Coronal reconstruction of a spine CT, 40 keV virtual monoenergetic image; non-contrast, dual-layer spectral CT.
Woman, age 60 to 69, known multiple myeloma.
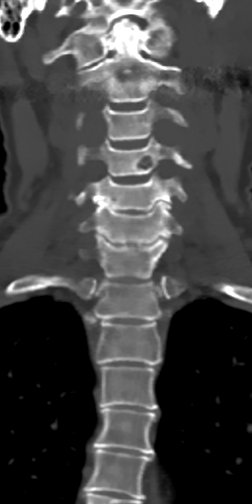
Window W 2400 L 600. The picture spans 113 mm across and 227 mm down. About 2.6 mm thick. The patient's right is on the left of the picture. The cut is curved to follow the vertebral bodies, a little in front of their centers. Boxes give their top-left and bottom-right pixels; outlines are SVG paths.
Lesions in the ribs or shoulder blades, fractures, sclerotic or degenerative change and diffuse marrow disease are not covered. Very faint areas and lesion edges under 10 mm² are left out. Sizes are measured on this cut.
The image shows C1 to T6.
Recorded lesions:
6 by 4 mm focal osteolytic lesion, at x1=139 y1=156 x2=149 y2=167.
In all, one focal osteolytic lesion on this image.